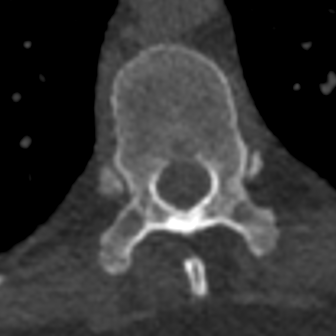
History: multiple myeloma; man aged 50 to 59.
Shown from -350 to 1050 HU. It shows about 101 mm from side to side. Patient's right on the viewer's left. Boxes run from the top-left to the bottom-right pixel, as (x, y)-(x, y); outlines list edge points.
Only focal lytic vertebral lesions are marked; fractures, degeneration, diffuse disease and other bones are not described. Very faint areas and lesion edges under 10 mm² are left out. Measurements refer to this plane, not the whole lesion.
Transverse CT image centered on the spine, conventional image; low-dose technique without contrast.
The slice lies in the thoracic spine.
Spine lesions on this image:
8 x 5 mm lytic lesion, at (120, 210)-(142, 235). 5 x 4 mm lytic lesion, at (234, 204)-(246, 219).
In all, two lytic lesions on this image. The largest measures 8 x 5 mm.